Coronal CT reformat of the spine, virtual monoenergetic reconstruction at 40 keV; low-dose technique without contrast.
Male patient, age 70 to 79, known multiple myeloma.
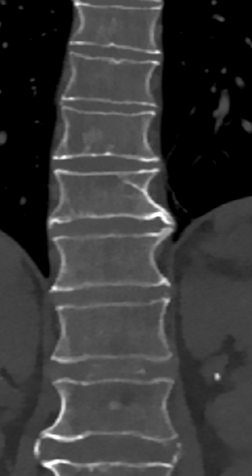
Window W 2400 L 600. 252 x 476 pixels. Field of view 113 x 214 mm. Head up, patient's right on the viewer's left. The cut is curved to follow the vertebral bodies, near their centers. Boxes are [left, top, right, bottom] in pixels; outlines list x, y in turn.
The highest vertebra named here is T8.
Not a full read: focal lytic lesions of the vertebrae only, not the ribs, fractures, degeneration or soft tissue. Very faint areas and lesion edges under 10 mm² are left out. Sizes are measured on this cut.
Levels shown: T8 to L3.
Spine lesions on this image:
| Finding | Size | Location |
|---|---|---|
| osteolytic lesion | 9 x 7 mm | [68, 134, 83, 152] |
| osteolytic lesion | 4 x 3 mm | [122, 397, 131, 404] |